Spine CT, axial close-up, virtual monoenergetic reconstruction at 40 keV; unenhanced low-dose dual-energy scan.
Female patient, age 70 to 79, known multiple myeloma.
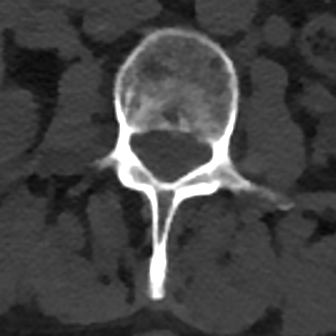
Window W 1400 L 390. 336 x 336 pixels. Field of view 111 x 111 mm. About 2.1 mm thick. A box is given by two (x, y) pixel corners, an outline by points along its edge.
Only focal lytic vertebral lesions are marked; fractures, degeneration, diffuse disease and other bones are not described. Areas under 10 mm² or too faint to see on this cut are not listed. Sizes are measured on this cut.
Lumbar spine.
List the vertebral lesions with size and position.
[{"label": "focal lytic lesion", "size": "9 x 6 mm", "location": "outline (151, 58) (164, 66) (169, 73) (160, 77) (149, 77) (143, 71) (143, 64)"},
{"label": "focal lytic lesion", "size": "4 x 3 mm", "location": "(210, 58)-(219, 69)"}]